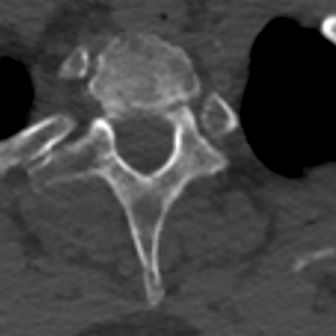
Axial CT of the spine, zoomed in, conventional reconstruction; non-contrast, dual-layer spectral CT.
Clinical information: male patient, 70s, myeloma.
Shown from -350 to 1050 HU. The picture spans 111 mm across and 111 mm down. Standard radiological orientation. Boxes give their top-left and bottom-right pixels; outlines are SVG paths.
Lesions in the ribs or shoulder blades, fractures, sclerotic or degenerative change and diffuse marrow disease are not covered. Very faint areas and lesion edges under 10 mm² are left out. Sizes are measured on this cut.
The slice lies in the thoracic spine.
Recorded lesions:
Focal lytic lesion, 8 x 5 mm, at x1=123 y1=29 x2=139 y2=52.
Total: one focal lytic lesion.